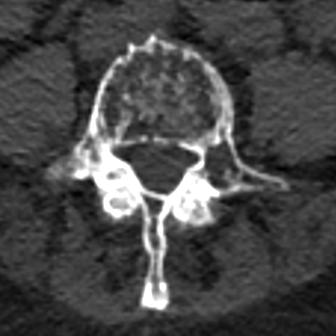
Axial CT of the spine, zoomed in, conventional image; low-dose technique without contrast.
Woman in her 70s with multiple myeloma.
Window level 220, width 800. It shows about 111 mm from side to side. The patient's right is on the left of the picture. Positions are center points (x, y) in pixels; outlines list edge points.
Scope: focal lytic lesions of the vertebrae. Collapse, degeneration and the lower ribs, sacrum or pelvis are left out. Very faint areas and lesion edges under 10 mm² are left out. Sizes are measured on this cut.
Region: lumbar spine.
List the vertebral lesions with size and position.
[{"label": "focal osteolytic lesion", "size": "36 mm", "location": "in 4 parts (size of the first), outline (159, 49) (164, 55) (178, 52) (185, 61) (194, 59) (200, 65) (212, 86) (207, 92) (215, 119) (211, 128) (199, 130) (201, 118) (195, 111) (197, 94) (187, 89) (187, 75) (179, 72) (174, 78) (166, 74) (169, 67) (167, 61) (162, 65) (157, 78) (150, 78) (146, 70) (129, 77) (122, 74) (122, 70) (136, 53) (152, 55), center (144, 125), center (112, 109) and center (168, 95)"},
{"label": "focal osteolytic lesion", "size": "4 mm", "location": "center (153, 205)"},
{"label": "focal osteolytic lesion", "size": "15 mm", "location": "center (220, 165)"}]